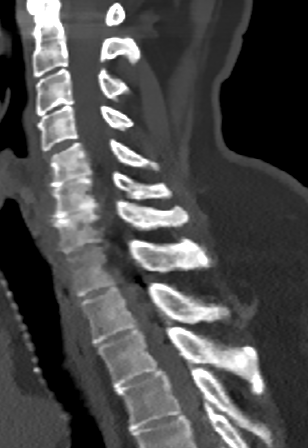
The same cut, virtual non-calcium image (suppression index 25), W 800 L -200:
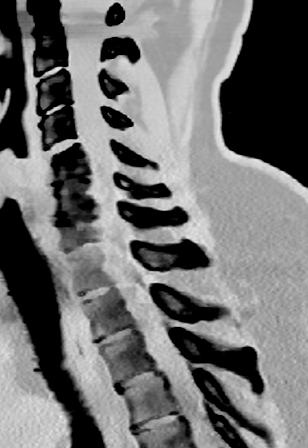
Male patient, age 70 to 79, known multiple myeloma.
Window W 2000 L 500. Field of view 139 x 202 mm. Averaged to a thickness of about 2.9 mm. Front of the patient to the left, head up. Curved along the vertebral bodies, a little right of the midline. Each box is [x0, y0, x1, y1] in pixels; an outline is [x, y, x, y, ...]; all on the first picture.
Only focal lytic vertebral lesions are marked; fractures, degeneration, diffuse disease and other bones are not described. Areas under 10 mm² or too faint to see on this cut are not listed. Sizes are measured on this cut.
Top picture: spine CT, sagittal reformat, monoenergetic 40 keV image; unenhanced low-dose dual-energy scan.
Levels shown: C1 to T5.
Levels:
C1: [27, 0, 124, 25]; C2: [31, 0, 139, 76]; C3: [36, 70, 128, 115]; C4: [38, 107, 132, 149]; C5: [51, 140, 158, 186]; C6: [53, 171, 170, 218]; C7: [55, 201, 187, 252]; T1: [68, 238, 208, 295]; T2: [81, 283, 228, 343]; T3: [99, 328, 263, 394]; T4: [117, 369, 268, 438]; T5: [133, 408, 247, 447]
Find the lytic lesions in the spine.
No lytic lesion is recorded on this cut.